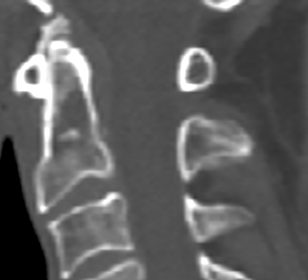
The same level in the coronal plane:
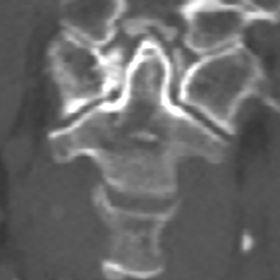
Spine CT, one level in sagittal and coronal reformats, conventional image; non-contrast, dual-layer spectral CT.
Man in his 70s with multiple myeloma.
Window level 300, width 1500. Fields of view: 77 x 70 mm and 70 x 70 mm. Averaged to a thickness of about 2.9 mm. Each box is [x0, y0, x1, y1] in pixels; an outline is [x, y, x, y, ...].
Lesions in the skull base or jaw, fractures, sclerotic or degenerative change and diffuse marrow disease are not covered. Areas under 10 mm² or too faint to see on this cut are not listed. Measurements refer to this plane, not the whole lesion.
The pictures show the cervical spine.
Centered on C2. Neighbors in view: C1, C3 and C4.
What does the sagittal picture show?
- 18 x 8 mm focal lytic lesion, outline [75, 90, 82, 95, 86, 107, 86, 132, 81, 133, 76, 126, 62, 131, 60, 138, 70, 144, 58, 157, 54, 157, 52, 135, 60, 124, 60, 108]; mean about 40 HU.
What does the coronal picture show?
12 x 10 mm focal lytic lesion, in 3 parts (size of the first), outline [138, 99, 146, 100, 152, 107, 149, 118, 164, 129, 163, 137, 146, 130, 116, 137], [100, 138, 124, 150] and [133, 139, 156, 150]; mean about 60 HU.